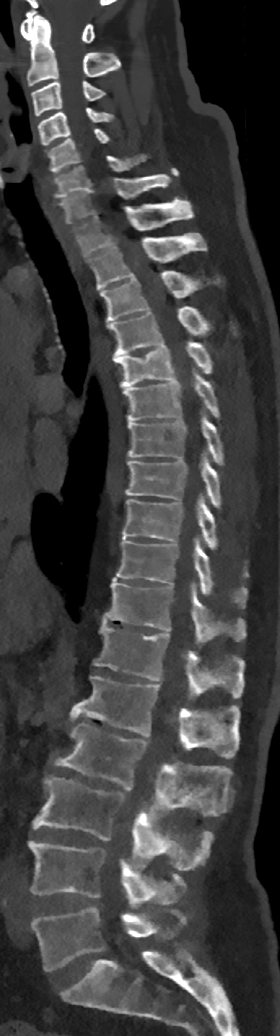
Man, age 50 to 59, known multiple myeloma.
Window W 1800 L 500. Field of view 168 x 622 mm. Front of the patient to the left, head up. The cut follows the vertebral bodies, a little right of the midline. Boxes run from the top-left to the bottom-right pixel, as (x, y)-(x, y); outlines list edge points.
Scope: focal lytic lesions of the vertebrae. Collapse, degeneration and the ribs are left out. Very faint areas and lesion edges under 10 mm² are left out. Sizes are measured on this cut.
Sagittal CT reformat of the spine, monoenergetic 40 keV image; unenhanced low-dose dual-energy scan.
Levels shown: C1 to L5.
Vertebrae:
C1: (21, 11)-(94, 42); C2: (26, 15)-(120, 85); C3: (31, 81)-(105, 115); C4: (38, 108)-(113, 144); C5: (47, 129)-(108, 172); C6: (54, 154)-(147, 197); C7: (59, 174)-(170, 223); T1: (75, 198)-(193, 256); T2: (88, 233)-(206, 288); T3: (100, 272)-(196, 320); T4: (108, 307)-(235, 355); T5: (114, 341)-(212, 386); T6: (124, 369)-(219, 419); T7: (129, 415)-(224, 463); T8: (126, 451)-(220, 507); T9: (122, 497)-(246, 575); T10: (116, 541)-(247, 605); T11: (103, 581)-(245, 642); T12: (94, 625)-(243, 697); L1: (70, 677)-(238, 757); L2: (55, 724)-(232, 818); L3: (33, 777)-(212, 869); L4: (28, 841)-(184, 903); L5: (31, 908)-(183, 971)
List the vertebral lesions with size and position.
| Finding | Size | Location |
|---|---|---|
| focal osteolytic lesion | 8 x 4 mm | (44, 124)-(50, 136) |
| focal osteolytic lesion | 7 x 3 mm | (130, 366)-(141, 372) |
| focal osteolytic lesion | 6 x 4 mm | (164, 430)-(170, 439) |
| focal osteolytic lesion | 6 x 3 mm | (217, 789)-(222, 797) |